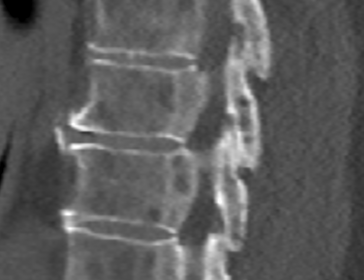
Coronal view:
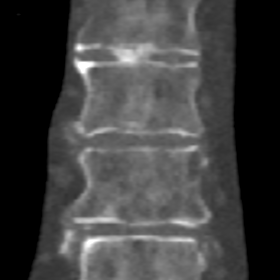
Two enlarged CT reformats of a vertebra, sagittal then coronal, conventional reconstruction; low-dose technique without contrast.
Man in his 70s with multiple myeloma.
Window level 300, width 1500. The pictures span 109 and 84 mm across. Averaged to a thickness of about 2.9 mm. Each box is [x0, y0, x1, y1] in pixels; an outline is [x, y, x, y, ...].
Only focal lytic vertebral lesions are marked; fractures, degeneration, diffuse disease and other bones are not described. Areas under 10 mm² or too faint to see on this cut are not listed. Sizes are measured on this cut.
Thoracic spine.
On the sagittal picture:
- Focal lytic lesion, partly visible, at [104, 0, 122, 16].
- Focal lytic lesion, 6 by 4 mm, at [143, 30, 158, 46].
- Focal lytic lesion, partly visible, at [179, 0, 193, 10].
- Focal lytic lesion, 10 by 7 mm, at [143, 83, 171, 106].
- Focal lytic lesion, 7 by 5 mm, at [98, 152, 113, 174].
- Focal lytic lesion, 4 by 3 mm, at [147, 208, 158, 222].
- Focal lytic lesion, 5 by 3 mm, at [176, 176, 187, 190].
- Focal lytic lesion, partly visible, seen as 2 separate areas, [110, 246, 132, 279] and [88, 260, 100, 279].
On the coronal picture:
- Focal lytic lesion, partly visible, at [81, 0, 117, 42].
- Focal lytic lesion, partly visible, at [166, 0, 185, 42].
- Focal lytic lesion, 9 by 6 mm, at [152, 78, 177, 99].
- Focal lytic lesion, 6 by 4 mm, at [159, 205, 177, 218].
- Focal lytic lesion, 8 by 4 mm, at [188, 152, 200, 178].
- Focal lytic lesion, 5 by 3 mm, at [102, 262, 115, 276].
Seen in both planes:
Sagittal [143, 83, 171, 106] matches coronal [152, 78, 177, 99]; AP 8 mm, transverse 8 mm, craniocaudal 7 mm.
The lesion at [147, 208, 158, 222] (sagittal) is the one at [159, 205, 177, 218] (coronal): 3 mm front to back, 6 mm side to side, 4 mm tall.
Sagittal [176, 176, 187, 190] matches coronal [188, 152, 200, 178]; AP 3 mm, transverse 4 mm, craniocaudal 8 mm.